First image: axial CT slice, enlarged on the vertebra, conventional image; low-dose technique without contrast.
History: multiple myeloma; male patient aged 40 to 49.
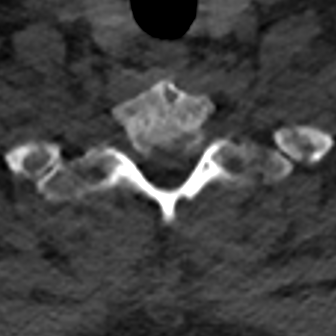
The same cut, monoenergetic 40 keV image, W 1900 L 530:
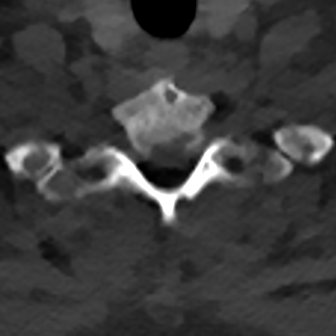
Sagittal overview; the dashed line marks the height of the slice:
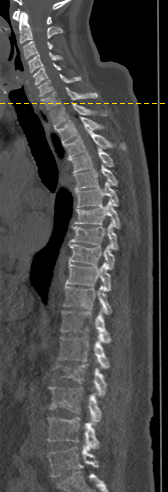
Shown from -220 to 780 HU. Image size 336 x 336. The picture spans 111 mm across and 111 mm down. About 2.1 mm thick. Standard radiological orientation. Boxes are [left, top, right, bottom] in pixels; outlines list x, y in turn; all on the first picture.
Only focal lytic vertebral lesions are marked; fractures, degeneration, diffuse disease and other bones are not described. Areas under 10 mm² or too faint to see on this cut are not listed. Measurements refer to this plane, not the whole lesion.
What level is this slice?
Levels in the slice: C7 and T1.
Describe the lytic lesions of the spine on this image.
- 4 x 3 mm osteolytic lesion, at [166, 90, 176, 101].